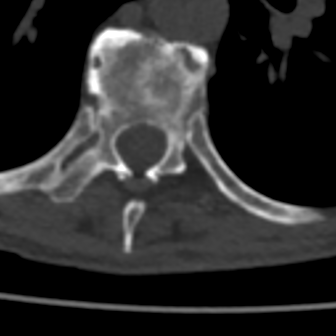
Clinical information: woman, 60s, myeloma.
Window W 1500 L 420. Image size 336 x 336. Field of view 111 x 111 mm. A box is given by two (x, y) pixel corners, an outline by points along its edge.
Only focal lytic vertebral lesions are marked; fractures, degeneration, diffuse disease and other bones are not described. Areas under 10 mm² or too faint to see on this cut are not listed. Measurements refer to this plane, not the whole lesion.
Transverse CT image centered on the spine, conventional reconstruction; low-dose, no contrast.
The slice lies in the thoracic spine.
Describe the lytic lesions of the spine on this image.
No lytic lesion is recorded on this cut.